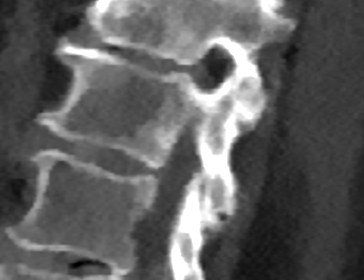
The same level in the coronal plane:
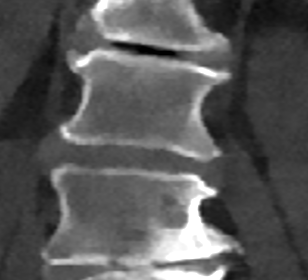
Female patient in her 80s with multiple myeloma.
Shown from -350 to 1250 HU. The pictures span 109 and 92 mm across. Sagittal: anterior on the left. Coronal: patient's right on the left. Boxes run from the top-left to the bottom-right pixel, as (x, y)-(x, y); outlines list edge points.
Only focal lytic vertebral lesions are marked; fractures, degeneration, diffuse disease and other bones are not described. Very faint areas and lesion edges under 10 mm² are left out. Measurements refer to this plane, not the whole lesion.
Sagittal and coronal CT close-ups of one vertebra, virtual monoenergetic reconstruction at 40 keV; non-contrast, dual-layer spectral CT.
Thoracic and lumbar spine.
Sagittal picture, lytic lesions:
No focal lytic lesion is marked on this image.
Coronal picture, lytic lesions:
5 x 4 mm focal lytic lesion, at (160, 197)-(174, 210).